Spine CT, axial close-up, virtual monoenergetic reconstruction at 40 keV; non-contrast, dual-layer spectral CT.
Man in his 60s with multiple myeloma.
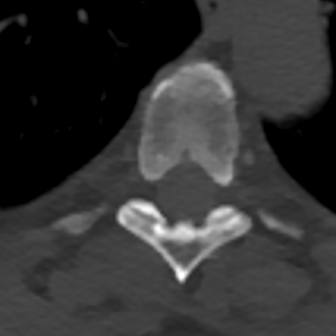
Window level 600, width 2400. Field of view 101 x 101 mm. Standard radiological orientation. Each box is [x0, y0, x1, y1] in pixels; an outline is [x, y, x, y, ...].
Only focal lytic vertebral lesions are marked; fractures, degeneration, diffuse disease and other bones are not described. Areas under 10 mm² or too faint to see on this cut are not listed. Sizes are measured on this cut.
Region: thoracic spine.
The vertebra's cross-section is at [116, 74, 250, 279].
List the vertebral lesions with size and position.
No focal lytic lesion is marked on this image.